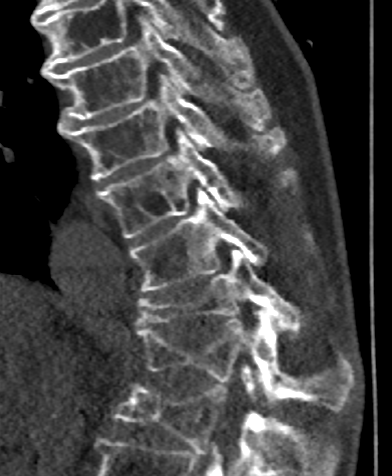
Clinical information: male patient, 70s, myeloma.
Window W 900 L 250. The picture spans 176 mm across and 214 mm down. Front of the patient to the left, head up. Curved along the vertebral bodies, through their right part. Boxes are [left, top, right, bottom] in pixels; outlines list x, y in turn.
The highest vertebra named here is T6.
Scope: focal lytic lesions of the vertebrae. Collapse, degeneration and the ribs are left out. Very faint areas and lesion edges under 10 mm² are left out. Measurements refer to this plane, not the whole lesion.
Sagittal CT reformat of the spine, conventional image; non-contrast, dual-layer spectral CT.
Vertebrae in view: T6 to L3.
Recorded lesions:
Focal osteolytic lesion, partly visible, outline [107, 0, 114, 0, 114, 9, 119, 19, 117, 36, 104, 35, 97, 45, 87, 45, 81, 42, 81, 47, 77, 51, 73, 50, 74, 39, 66, 35, 74, 16, 77, 13, 86, 14, 98, 10, 107, 3]; mean about -40 HU. 2.0 x 1.5 cm focal osteolytic lesion, at [79, 68, 111, 110]; mean about 0 HU. Focal osteolytic lesion, 1.8 x 1.3 cm, outline [108, 129, 115, 130, 114, 138, 116, 140, 122, 140, 125, 143, 125, 149, 123, 151, 110, 149, 108, 152, 114, 157, 114, 160, 112, 165, 106, 167, 102, 162, 104, 154, 102, 149, 96, 145, 95, 138, 99, 131]; mean about 0 HU. Focal osteolytic lesion, 1.2 x 0.8 cm, at [131, 124, 154, 146]; mean about -20 HU. 3.0 x 1.8 cm focal osteolytic lesion, outline [141, 185, 144, 185, 152, 192, 160, 194, 167, 201, 183, 201, 184, 204, 179, 210, 173, 203, 170, 203, 168, 209, 162, 214, 152, 214, 137, 202, 133, 206, 148, 220, 145, 222, 133, 220, 131, 227, 127, 228, 124, 222, 124, 210, 127, 208, 118, 198, 126, 193, 126, 188, 134, 192]; mean about -10 HU. 1.1 x 0.7 cm focal osteolytic lesion, at [150, 250, 167, 273]; mean about -30 HU. 0.8 x 0.4 cm focal osteolytic lesion, at [199, 300, 216, 309]. Focal osteolytic lesion, partly visible, outline [131, 462, 138, 464, 142, 471, 171, 473, 170, 475, 115, 475, 123, 466]; mean about -70 HU.
In all, eight focal osteolytic lesions on this image.